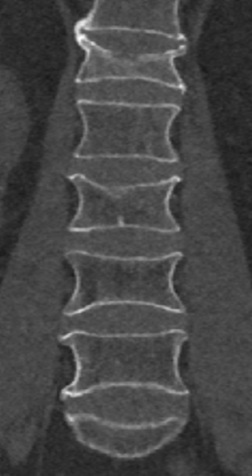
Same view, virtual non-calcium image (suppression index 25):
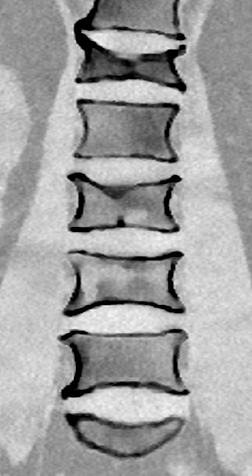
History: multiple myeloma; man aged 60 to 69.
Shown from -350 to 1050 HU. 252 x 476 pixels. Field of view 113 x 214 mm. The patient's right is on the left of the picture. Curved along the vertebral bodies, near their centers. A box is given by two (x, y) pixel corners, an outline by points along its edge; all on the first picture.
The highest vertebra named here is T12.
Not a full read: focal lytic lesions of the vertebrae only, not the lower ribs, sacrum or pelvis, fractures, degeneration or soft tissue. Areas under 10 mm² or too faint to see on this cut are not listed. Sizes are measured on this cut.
Top picture: coronal CT reformat of the spine, conventional reconstruction; unenhanced low-dose dual-energy scan.
Vertebrae in view: T12 to L5.
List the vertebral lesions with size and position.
7 x 4 mm osteolytic lesion, at (89, 113)-(99, 128). Osteolytic lesion, 5 x 3 mm, at (90, 193)-(101, 199). 11 x 7 mm osteolytic lesion, at (124, 208)-(148, 222). 15 x 8 mm osteolytic lesion, at (81, 269)-(98, 302). Osteolytic lesion, 10 x 4 mm, at (143, 271)-(164, 279).
Summary: five osteolytic lesions. The largest measures 15 x 8 mm.